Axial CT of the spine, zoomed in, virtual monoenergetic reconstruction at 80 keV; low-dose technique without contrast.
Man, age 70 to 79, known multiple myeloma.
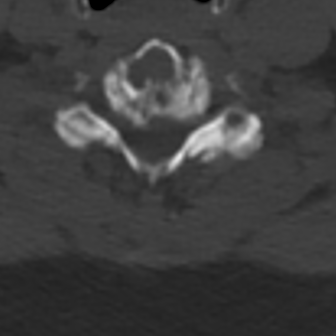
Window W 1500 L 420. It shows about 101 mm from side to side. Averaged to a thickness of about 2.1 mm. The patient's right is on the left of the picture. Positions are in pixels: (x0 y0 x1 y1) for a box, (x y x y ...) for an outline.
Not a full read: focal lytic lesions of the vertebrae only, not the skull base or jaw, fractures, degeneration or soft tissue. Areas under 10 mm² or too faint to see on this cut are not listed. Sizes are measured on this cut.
The slice lies in the cervical spine.
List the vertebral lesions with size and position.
Focal osteolytic lesion, 14 x 11 mm, at (128 49 174 87).
Summary: one focal osteolytic lesion.